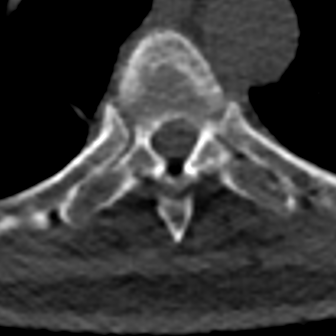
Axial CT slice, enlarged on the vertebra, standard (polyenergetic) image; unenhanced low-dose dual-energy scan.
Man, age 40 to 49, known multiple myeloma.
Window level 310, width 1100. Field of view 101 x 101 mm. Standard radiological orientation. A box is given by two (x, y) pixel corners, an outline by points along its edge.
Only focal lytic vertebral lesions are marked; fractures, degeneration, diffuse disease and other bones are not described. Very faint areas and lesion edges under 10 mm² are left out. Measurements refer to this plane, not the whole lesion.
The slice lies in the thoracic spine.
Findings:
No focal lytic lesion is marked on this image.